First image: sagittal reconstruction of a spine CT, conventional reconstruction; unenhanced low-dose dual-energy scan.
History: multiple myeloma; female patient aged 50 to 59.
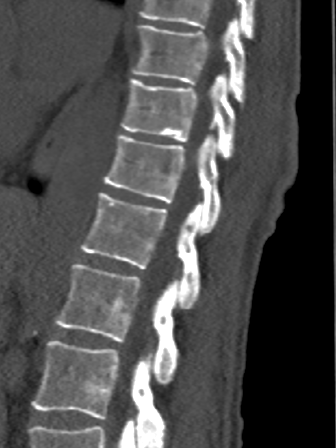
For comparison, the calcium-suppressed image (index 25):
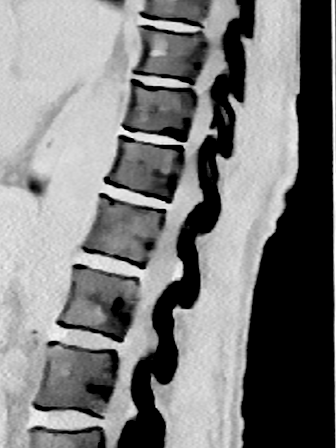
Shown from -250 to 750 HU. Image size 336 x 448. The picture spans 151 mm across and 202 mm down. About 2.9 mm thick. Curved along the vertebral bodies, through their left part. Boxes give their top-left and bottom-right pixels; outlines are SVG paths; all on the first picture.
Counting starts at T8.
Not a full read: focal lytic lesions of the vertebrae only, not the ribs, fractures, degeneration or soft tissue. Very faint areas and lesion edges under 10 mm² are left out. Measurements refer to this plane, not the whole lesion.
Vertebrae in view: T8 to L3.
Recorded lesions:
Partly visible focal lytic lesion, at x1=157 y1=0 x2=172 y2=4. Focal lytic lesion, 0.9 x 0.7 cm, at x1=151 y1=40 x2=167 y2=55; mean about 100 HU. 0.5 x 0.3 cm focal lytic lesion, at x1=59 y1=365 x2=68 y2=375.
In all, three focal lytic lesions on this image.